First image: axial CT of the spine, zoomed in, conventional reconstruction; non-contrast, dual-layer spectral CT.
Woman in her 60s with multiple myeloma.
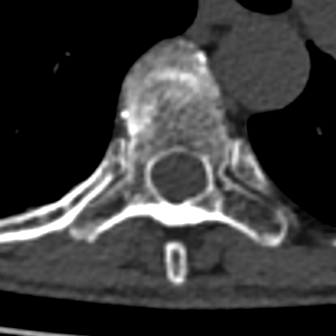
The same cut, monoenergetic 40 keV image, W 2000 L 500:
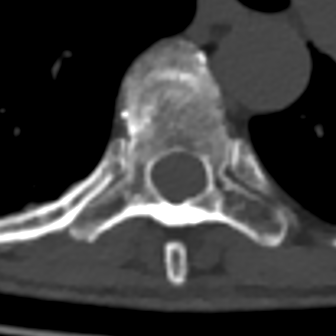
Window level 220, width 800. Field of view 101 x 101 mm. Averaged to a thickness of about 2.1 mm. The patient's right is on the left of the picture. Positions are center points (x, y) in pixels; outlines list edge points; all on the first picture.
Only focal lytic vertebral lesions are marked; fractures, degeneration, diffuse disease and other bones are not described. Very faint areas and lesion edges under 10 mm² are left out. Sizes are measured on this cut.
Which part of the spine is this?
Thoracic spine.
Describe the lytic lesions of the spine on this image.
10 x 4 mm focal osteolytic lesion, at center (179, 142).